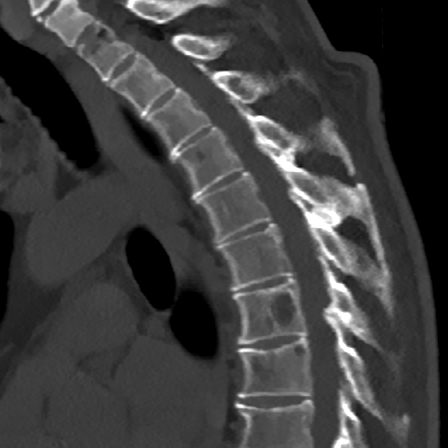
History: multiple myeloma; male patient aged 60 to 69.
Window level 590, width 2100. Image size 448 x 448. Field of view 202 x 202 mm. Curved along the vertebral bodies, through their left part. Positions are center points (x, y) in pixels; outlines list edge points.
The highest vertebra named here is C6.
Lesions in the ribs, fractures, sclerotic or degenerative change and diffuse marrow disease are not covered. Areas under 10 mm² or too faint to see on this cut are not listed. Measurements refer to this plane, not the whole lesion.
Sagittal reconstruction of a spine CT, monoenergetic 40 keV image; non-contrast, dual-layer spectral CT.
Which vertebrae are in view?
Levels shown: C6 to T9.
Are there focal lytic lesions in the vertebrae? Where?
- 6 mm focal osteolytic lesion, at center (102, 34).
- 14 mm focal osteolytic lesion, at center (282, 309).
- 13 mm focal osteolytic lesion, at center (261, 368).
- 5 mm focal osteolytic lesion, at center (299, 350).